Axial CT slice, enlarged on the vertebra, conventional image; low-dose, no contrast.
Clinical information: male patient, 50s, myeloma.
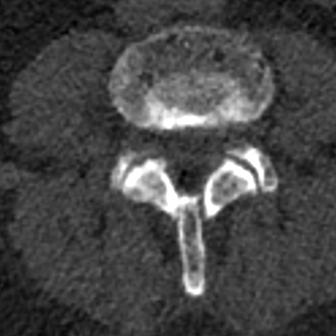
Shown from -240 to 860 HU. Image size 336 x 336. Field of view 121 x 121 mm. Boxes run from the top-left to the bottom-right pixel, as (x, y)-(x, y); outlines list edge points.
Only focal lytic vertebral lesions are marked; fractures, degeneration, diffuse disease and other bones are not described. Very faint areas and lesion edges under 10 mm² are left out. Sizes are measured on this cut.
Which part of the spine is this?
Lumbar spine.
Levels in the slice: L4 and L5.
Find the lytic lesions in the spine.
- Focal lytic lesion, 5 by 4 mm, at (139, 72)-(152, 85).
- Focal lytic lesion, 5 by 4 mm, at (213, 49)-(225, 60).